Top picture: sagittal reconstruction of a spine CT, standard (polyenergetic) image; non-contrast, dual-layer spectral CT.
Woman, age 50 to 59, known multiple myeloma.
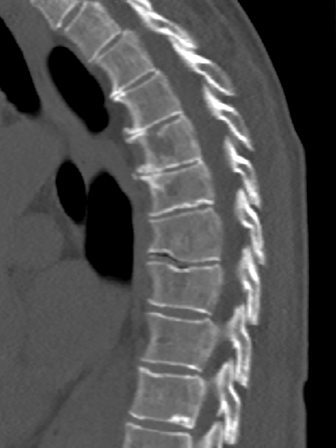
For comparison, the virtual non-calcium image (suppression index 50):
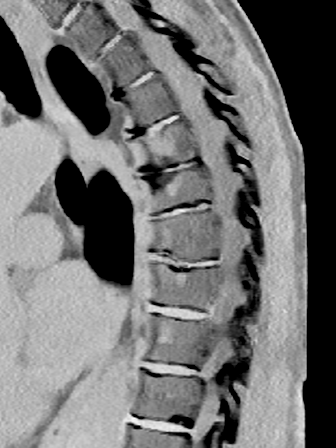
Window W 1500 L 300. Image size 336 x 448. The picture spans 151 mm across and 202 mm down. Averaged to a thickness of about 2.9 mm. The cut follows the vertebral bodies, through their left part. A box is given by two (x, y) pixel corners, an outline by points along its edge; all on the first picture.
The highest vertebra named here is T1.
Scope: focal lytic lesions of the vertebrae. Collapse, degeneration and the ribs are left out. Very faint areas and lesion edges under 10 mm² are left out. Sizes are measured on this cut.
The image shows T1 to T11.
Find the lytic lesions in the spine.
- Lytic lesion, 14 x 10 mm, outline (150, 134) (154, 134) (158, 138) (164, 140) (170, 139) (173, 144) (174, 152) (156, 156) (151, 149) (151, 146) (147, 143) (147, 137).
- Lytic lesion, 8 x 6 mm, at (166, 180)-(180, 195).
- Lytic lesion, 7 x 5 mm, at (174, 274)-(185, 287).
- Lytic lesion, 9 x 6 mm, at (158, 327)-(174, 342).